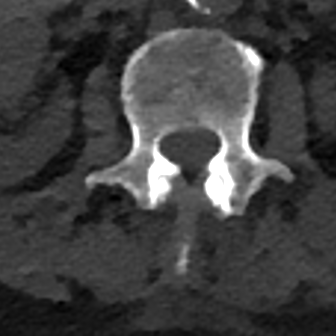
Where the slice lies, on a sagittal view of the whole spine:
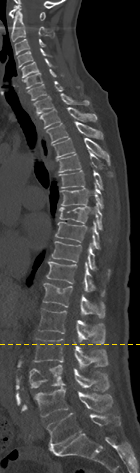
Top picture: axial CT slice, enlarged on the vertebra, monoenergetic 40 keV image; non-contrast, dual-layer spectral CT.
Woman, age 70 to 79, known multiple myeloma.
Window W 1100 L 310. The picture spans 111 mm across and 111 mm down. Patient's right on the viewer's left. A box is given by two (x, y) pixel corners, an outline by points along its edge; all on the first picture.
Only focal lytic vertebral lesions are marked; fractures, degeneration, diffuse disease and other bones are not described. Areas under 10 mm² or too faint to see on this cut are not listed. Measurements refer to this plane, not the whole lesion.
The slice cuts parts of L1 and L2.
Vertebra: (86, 29)-(289, 211).
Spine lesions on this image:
[{"label": "focal osteolytic lesion", "size": "10 x 4 mm", "location": "outline (145, 154) (152, 160) (144, 166) (144, 180) (137, 184) (133, 180) (133, 175) (136, 172) (139, 158)"}]